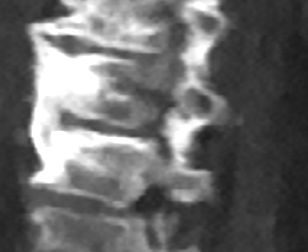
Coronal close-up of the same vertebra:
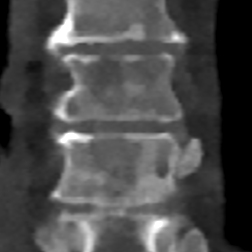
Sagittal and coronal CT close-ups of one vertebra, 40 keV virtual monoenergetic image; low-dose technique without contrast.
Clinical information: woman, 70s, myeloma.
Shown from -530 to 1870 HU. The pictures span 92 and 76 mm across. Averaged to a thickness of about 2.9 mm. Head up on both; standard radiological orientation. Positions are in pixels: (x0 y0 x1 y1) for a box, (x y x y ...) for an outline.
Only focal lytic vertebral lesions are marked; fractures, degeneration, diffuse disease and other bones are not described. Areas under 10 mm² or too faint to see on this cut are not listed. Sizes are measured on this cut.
Thoracic spine.
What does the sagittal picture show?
Lytic lesion, 8 by 4 mm, at (106 104 131 118).
Lytic lesion, partly visible, at (89 241 104 251).
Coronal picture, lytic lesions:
Lytic lesion, 5 by 3 mm, at (68 101 79 114).
Lytic lesion, 13 by 10 mm, at (88 55 123 95).
Lytic lesion, 8 by 3 mm, at (156 151 167 177).
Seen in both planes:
Sagittal (106 104 131 118) matches coronal (68 101 79 114); AP 8 mm, transverse 3 mm, craniocaudal 4 mm.